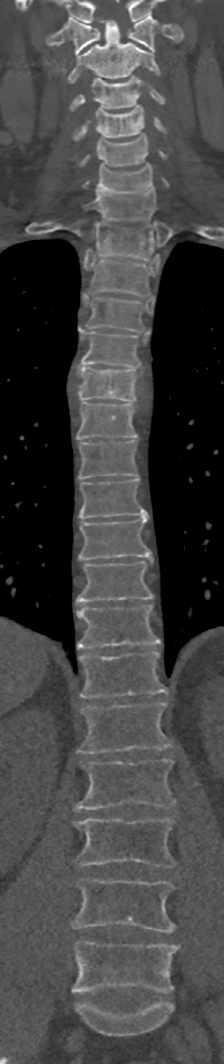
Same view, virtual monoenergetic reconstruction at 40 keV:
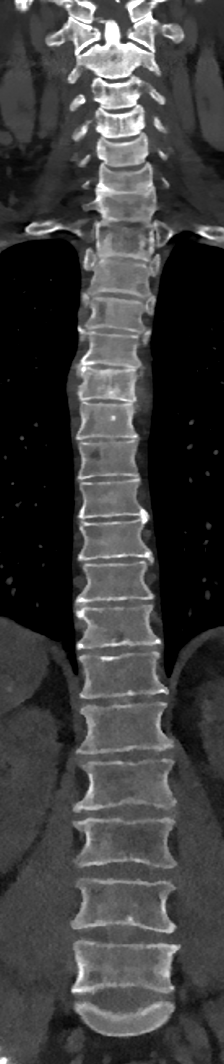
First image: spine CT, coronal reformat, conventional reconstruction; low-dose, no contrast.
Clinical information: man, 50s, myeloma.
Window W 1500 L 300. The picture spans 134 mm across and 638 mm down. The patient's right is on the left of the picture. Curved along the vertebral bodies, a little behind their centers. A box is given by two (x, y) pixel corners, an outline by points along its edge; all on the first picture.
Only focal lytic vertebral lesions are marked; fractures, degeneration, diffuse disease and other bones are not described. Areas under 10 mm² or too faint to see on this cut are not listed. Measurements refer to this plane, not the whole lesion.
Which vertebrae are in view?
Vertebrae in view: C1 to L5.
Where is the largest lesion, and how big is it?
11 by 6 mm lytic lesion, at (84, 526)-(101, 535).
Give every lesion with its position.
6 by 3 mm lytic lesion, at (130, 85)-(139, 89).
4 by 3 mm lytic lesion, at (100, 227)-(106, 231).
10 by 4 mm lytic lesion, at (99, 303)-(105, 318).
8 by 6 mm lytic lesion, at (90, 447)-(100, 459).
11 by 6 mm lytic lesion, at (84, 526)-(101, 535).